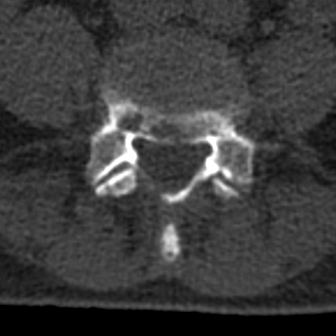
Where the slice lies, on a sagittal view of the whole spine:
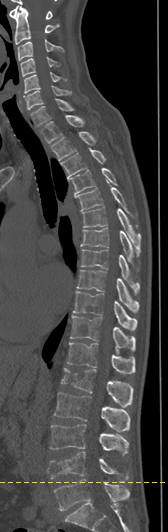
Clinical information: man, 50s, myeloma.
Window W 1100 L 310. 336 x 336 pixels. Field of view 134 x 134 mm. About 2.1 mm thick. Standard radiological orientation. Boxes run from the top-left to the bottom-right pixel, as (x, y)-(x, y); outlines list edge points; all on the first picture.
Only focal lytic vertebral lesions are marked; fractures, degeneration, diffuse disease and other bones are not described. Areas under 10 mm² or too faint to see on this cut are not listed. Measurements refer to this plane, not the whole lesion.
First image: spine CT, axial close-up, conventional reconstruction; low-dose technique without contrast.
Levels in the slice: L4 and L5.
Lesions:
[{"label": "osteolytic lesion", "size": "14 by 7 mm", "location": "seen as 2 separate areas, of which the first was measured, (151, 123)-(186, 139) and (119, 113)-(143, 131)", "density": "about 40 HU inside"}]